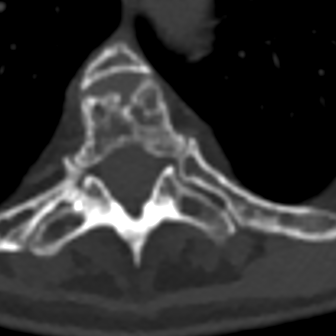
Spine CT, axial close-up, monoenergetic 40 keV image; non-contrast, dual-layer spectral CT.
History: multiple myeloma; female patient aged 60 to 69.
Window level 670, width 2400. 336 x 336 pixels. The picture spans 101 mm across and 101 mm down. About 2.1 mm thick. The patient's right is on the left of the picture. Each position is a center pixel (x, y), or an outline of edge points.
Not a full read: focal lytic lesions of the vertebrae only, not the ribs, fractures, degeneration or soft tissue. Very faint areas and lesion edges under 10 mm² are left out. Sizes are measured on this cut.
Thoracic spine.
Lesions:
| Label | Size on this cut | Position |
|---|---|---|
| osteolytic lesion | 11 x 6 mm | in 3 parts (size of the first), outline (112, 119) (125, 125) (129, 132) (96, 140) (95, 132) (100, 128) (107, 130), center (144, 116) and center (151, 100) |